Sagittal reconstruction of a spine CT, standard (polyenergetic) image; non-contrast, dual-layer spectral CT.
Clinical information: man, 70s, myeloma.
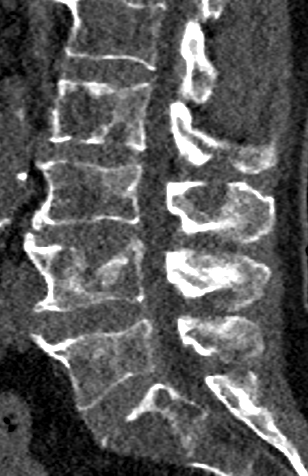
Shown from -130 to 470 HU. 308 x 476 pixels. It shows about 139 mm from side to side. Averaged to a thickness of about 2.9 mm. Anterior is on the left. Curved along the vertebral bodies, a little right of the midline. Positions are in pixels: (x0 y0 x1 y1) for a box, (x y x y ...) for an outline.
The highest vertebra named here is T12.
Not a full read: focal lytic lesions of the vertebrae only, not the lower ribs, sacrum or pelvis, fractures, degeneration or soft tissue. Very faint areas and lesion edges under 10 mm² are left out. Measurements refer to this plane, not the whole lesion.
Levels shown: T12 to L5.
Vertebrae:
T12: (202 0 224 17); L1: (59 0 216 103); L2: (50 79 275 171); L3: (33 160 273 241); L4: (24 233 270 311); L5: (33 317 262 409)
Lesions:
| Finding | Size | Location |
|---|---|---|
| focal lytic lesion | 5 mm | (85 39 95 46) |
| focal lytic lesion | 27 mm | seen as 2 separate areas, of which the first was measured, outline (79 86 94 98 107 95 114 102 110 123 101 124 85 138 79 135 72 136 61 130 59 104 66 94 75 91) and (109 123 127 142) |
| focal lytic lesion | 22 mm | outline (82 185 87 186 94 194 93 197 84 198 84 204 87 208 86 212 80 218 71 215 65 215 62 218 53 218 50 213 51 208 62 207 70 201 68 198 60 198 57 191 63 187 80 189) |
| focal lytic lesion | 14 mm | (52 252 69 281) |
| focal lytic lesion | 10 mm | (81 261 99 278) |
| focal lytic lesion | 17 mm | outline (129 259 132 260 136 268 135 272 138 277 136 285 138 287 138 293 127 296 122 293 120 280 123 278 121 270 128 263) |
| focal lytic lesion | 12 mm | seen as 2 separate areas, of which the first was measured, outline (76 357 87 360 89 366 94 370 94 373 84 380 81 380 74 374 70 365 70 361) and (102 368 112 379) |